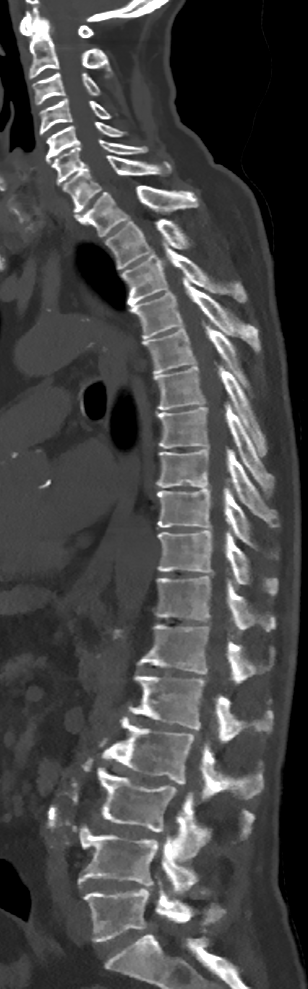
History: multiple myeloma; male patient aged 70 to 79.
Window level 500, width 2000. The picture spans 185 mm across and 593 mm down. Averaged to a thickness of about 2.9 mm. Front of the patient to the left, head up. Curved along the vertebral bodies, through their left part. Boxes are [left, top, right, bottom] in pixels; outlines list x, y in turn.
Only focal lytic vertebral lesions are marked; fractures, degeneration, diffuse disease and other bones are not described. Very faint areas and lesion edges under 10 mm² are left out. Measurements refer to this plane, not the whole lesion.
Spine CT, sagittal reformat, 40 keV virtual monoenergetic image; unenhanced low-dose dual-energy scan.
The image shows C1 to L5.
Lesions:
Focal lytic lesion, 6 mm, at [60, 157, 68, 163]. Focal lytic lesion, 8 mm, at [96, 217, 107, 226]. 5 mm focal lytic lesion, at [139, 738, 145, 743].
Summary: three focal lytic lesions. Largest: 8 mm.